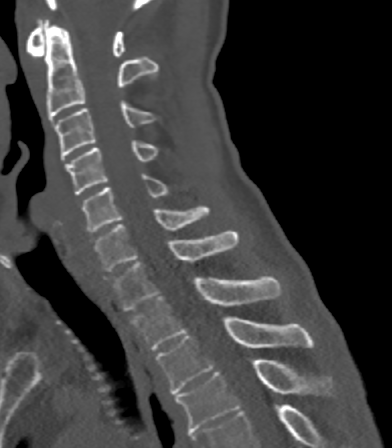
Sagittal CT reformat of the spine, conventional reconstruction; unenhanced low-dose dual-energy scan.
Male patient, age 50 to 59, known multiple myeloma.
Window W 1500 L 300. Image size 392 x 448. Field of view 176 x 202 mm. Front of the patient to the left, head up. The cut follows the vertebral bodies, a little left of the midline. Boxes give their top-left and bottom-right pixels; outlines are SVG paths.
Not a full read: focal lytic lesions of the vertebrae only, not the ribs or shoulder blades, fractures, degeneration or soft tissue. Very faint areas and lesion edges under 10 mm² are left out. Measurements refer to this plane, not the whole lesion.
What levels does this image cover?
Levels shown: C1 to T4.
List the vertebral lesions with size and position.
- 9 x 6 mm osteolytic lesion, at x1=53 y1=68 x2=66 y2=87.
- Partly shown osteolytic lesion, at x1=198 y1=434 x2=208 y2=447.